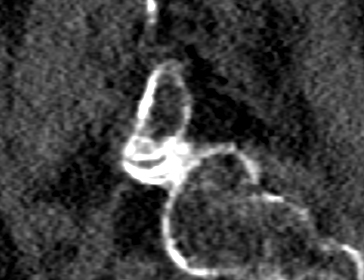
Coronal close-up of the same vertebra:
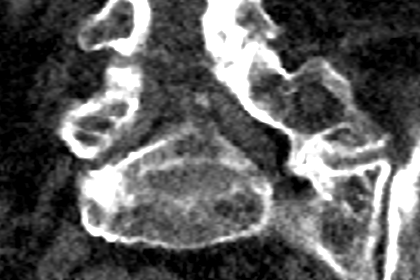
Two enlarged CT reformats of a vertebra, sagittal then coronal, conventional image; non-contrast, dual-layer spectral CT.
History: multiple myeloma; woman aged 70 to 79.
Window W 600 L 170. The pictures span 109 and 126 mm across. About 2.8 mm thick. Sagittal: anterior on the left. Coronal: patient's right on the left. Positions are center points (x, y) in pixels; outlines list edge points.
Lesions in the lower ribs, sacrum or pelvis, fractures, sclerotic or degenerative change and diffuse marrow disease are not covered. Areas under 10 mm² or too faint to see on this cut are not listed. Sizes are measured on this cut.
Lumbar spine.
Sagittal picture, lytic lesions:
- 17 x 9 mm lytic lesion, outline (169, 83) (176, 86) (180, 93) (183, 103) (178, 109) (180, 119) (174, 129) (162, 137) (155, 137) (152, 123) (157, 89).
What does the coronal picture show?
- 17 x 15 mm lytic lesion, outline (301, 80) (318, 81) (340, 101) (343, 105) (343, 114) (339, 121) (328, 122) (323, 128) (314, 131) (295, 126) (295, 107) (292, 101).
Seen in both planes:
Sagittal center (167, 110) matches coronal center (317, 105); AP 9 mm, transverse 15 mm, craniocaudal 16 mm.